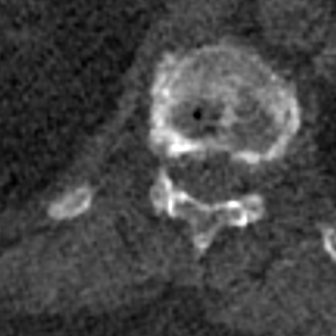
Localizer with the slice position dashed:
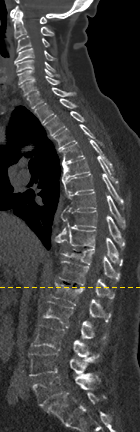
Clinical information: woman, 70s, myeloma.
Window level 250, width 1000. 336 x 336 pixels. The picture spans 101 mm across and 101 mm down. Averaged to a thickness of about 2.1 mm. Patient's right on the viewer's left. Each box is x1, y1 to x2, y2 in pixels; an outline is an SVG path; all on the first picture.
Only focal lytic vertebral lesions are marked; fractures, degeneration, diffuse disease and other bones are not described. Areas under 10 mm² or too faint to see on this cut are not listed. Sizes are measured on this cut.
Top picture: spine CT, axial close-up, conventional image; non-contrast, dual-layer spectral CT.
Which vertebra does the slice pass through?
The slice cuts parts of T12 and L1.
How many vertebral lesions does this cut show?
No lytic lesion was outlined on this cut.